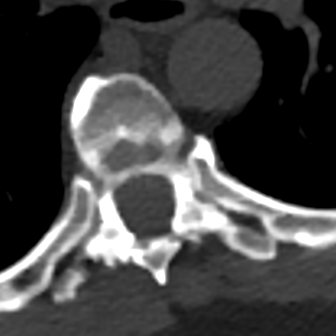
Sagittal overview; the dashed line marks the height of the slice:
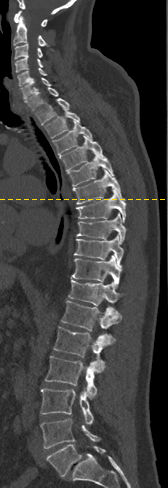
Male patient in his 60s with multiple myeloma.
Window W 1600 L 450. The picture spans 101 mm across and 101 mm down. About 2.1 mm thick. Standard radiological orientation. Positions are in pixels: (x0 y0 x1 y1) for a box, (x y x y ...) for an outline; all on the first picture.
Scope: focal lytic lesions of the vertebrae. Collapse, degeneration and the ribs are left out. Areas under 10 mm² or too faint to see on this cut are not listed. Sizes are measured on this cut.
First image: spine CT, axial close-up, 40 keV virtual monoenergetic image; low-dose, no contrast.
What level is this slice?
The slice cuts parts of T6 and T7.
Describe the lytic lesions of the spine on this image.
No focal lytic lesion is marked on this image.